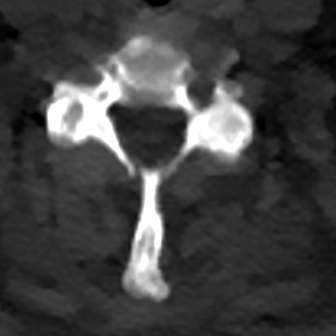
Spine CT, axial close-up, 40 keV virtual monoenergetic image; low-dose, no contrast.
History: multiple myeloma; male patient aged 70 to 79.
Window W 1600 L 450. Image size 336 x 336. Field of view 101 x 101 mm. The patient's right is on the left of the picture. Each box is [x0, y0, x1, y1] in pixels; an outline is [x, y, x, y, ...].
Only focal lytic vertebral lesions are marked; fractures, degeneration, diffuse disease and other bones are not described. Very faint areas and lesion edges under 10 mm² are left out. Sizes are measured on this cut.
Cervical spine.
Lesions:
No focal lytic lesion is marked on this image.